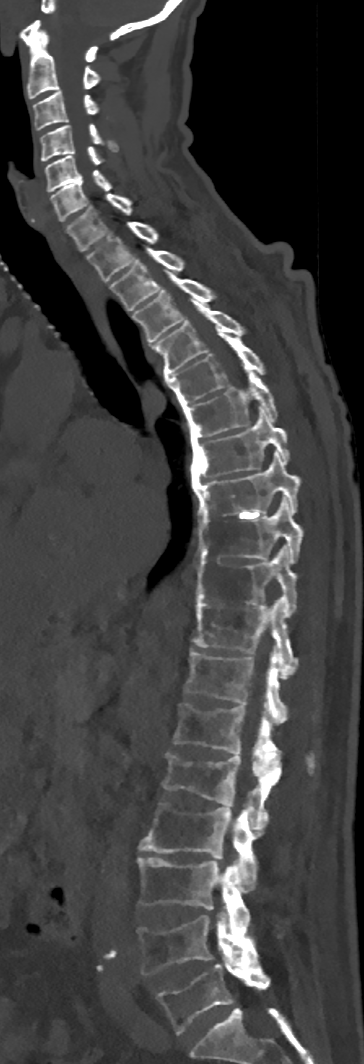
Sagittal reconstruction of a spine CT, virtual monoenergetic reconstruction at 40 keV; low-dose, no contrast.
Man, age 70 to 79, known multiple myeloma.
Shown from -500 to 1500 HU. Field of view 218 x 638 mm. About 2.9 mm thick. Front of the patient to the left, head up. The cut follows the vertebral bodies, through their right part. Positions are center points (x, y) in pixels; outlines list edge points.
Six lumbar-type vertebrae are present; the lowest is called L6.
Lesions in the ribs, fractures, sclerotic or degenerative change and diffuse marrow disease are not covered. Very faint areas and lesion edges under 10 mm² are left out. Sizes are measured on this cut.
The image shows C1 to L6.
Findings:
[{"label": "osteolytic lesion", "size": "5 by 4 mm", "location": "center (52, 174)"},
{"label": "osteolytic lesion", "size": "9 by 4 mm", "location": "center (61, 207)"},
{"label": "osteolytic lesion", "size": "6 by 4 mm", "location": "center (83, 241)"},
{"label": "osteolytic lesion", "size": "6 by 3 mm", "location": "center (99, 256)"},
{"label": "osteolytic lesion", "size": "6 by 3 mm", "location": "center (142, 272)"},
{"label": "osteolytic lesion", "size": "12 by 10 mm", "location": "center (204, 414)"},
{"label": "osteolytic lesion", "size": "8 by 6 mm", "location": "center (239, 449)"},
{"label": "osteolytic lesion", "size": "9 by 7 mm", "location": "center (224, 505)"},
{"label": "osteolytic lesion", "size": "5 by 4 mm", "location": "center (262, 492)"},
{"label": "osteolytic lesion", "size": "50 by 33 mm", "location": "outline (212, 522) (230, 523) (240, 532) (255, 527) (258, 537) (256, 540) (240, 536) (238, 542) (219, 550) (215, 562) (219, 567) (230, 568) (232, 572) (237, 569) (249, 571) (250, 580) (237, 582) (245, 598) (206, 594) (202, 575) (212, 542) (204, 539) (204, 535)"},
{"label": "osteolytic lesion", "size": "18 by 15 mm", "location": "seen as 2 separate areas, of which the first was measured, center (232, 616) and center (208, 620)"},
{"label": "osteolytic lesion", "size": "10 by 8 mm", "location": "center (202, 666)"},
{"label": "osteolytic lesion", "size": "20 by 11 mm", "location": "outline (191, 714) (193, 714) (195, 719) (199, 721) (198, 725) (202, 730) (201, 736) (203, 738) (211, 738) (210, 741) (206, 741) (208, 739) (207, 738) (204, 738) (203, 740) (192, 740) (189, 738) (189, 728) (186, 725) (185, 721)"},
{"label": "osteolytic lesion", "size": "20 by 17 mm", "location": "center (161, 883)"},
{"label": "osteolytic lesion", "size": "19 by 13 mm", "location": "seen as 2 separate areas, of which the first was measured, outline (160, 936) (164, 938) (164, 944) (167, 948) (166, 959) (164, 962) (160, 962) (157, 959) (155, 959) (152, 965) (152, 956) (146, 955) (148, 952) (147, 950) (157, 945) and center (178, 939)"},
{"label": "osteolytic lesion", "size": "5 by 3 mm", "location": "center (179, 1021)"}]